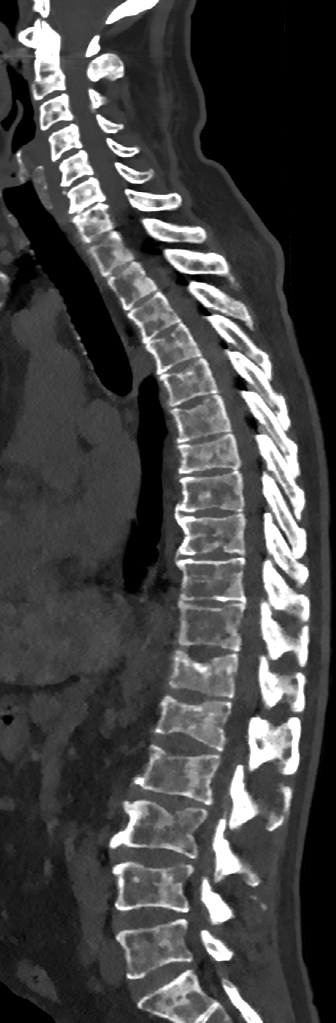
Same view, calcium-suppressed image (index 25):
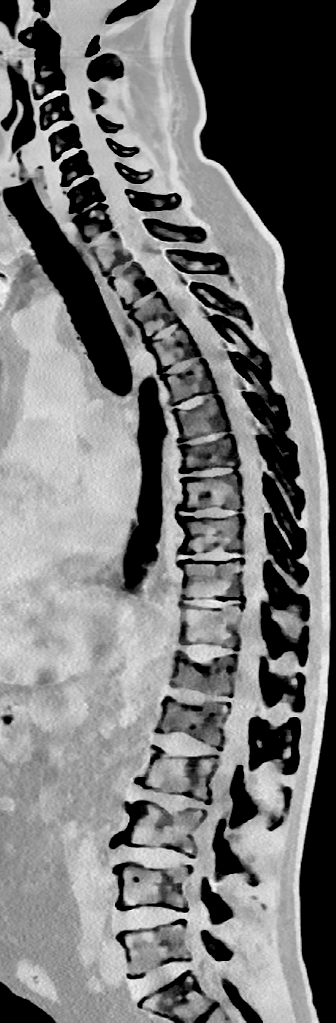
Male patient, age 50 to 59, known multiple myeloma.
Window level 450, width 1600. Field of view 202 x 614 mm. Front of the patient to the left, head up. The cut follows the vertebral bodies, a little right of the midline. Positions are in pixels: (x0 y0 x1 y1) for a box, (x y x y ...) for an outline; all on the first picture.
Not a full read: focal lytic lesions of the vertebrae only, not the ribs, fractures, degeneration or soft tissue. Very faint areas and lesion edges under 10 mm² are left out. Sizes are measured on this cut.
Top picture: sagittal reconstruction of a spine CT, monoenergetic 40 keV image; low-dose, no contrast.
Vertebrae in view: C1 to L5.
Spine lesions on this image:
6 x 4 mm focal lytic lesion, at (40 71 50 77).
6 x 3 mm focal lytic lesion, at (68 172 76 177).
10 x 6 mm focal lytic lesion, at (84 226 99 235).
15 x 8 mm focal lytic lesion, at (98 247 111 269).
18 x 14 mm focal lytic lesion, at (115 275 139 302).
13 x 8 mm focal lytic lesion, in 2 parts (size of the first), (145 319 163 336) and (144 307 154 313).
14 x 7 mm focal lytic lesion, at (157 345 172 365).
6 x 5 mm focal lytic lesion, in 3 parts (size of the first), (191 384 198 392), (196 366 201 377) and (204 385 209 393).
7 x 3 mm focal lytic lesion, at (185 426 190 436).
13 x 9 mm focal lytic lesion, at (195 413 210 431).
5 x 4 mm focal lytic lesion, at (187 456 193 463).
6 x 2 mm focal lytic lesion, at (209 454 216 461).
17 x 12 mm focal lytic lesion, in 2 parts (size of the first), outline (222 482 232 488 232 491 235 496 234 499 232 499 232 497 228 493 226 493 223 496 221 503 209 503 214 499 211 492 212 490 216 488 219 483) and (187 483 206 503).
19 x 9 mm focal lytic lesion, in 2 parts (size of the first), (206 528 235 542) and (193 537 201 551).
34 x 14 mm focal lytic lesion, in 2 parts (size of the first), outline (228 565 238 565 241 568 241 569 239 571 234 571 231 574 231 575 232 576 234 576 233 576 230 578 230 581 228 584 228 587 227 587 222 592 222 593 219 594 216 591 215 591 215 586 217 584 216 583 215 583 214 582 212 582 211 581 208 581 206 583 206 584 203 587 203 588 207 592 209 592 211 594 211 596 200 596 199 595 193 595 192 594 192 593 190 590 190 587 193 584 193 583 197 583 198 584 200 582 203 582 204 581 209 581 210 580 210 579 219 579 221 577 221 575 220 574 221 573 222 573 223 572 225 572 226 571 226 569 225 568 225 566 227 566) and (187 564 214 576).
30 x 19 mm focal lytic lesion, outline (188 610 217 613 222 619 224 630 228 634 228 637 222 638 220 633 215 632 214 635 209 638 209 633 203 631 205 628 202 627 197 631 199 634 193 641 191 641 188 638 188 629 190 627 187 619).
17 x 8 mm focal lytic lesion, at (164 705 178 732).
6 x 5 mm focal lytic lesion, at (283 749 290 757).
15 x 9 mm focal lytic lesion, in 2 parts (size of the first), (163 760 184 776) and (149 775 160 786).
7 x 5 mm focal lytic lesion, in 2 parts (size of the first), (195 787 205 794) and (202 762 209 769).
45 x 22 mm focal lytic lesion, outline (149 808 152 808 152 811 157 813 157 820 154 822 144 822 142 825 151 825 159 830 172 827 175 823 177 823 177 826 180 829 182 829 186 821 194 821 193 814 200 811 200 815 197 817 198 821 191 824 186 831 169 832 166 839 172 841 165 841 162 837 163 836 157 830 150 833 149 844 133 842 135 834 134 830 141 825 140 821 150 814).
25 x 20 mm focal lytic lesion, in 3 parts (size of the first), outline (126 871 133 874 129 878 129 880 135 885 149 885 149 882 144 879 148 878 148 875 150 875 151 878 155 878 158 876 159 880 152 882 152 884 157 888 157 893 148 894 143 897 141 897 139 894 135 894 132 896 135 900 135 903 126 902 123 897 125 893), (171 868 187 882) and (172 895 184 906).
10 x 6 mm focal lytic lesion, in 2 parts (size of the first), (138 931 153 941) and (131 949 140 955).
19 x 10 mm focal lytic lesion, at (168 925 186 954).